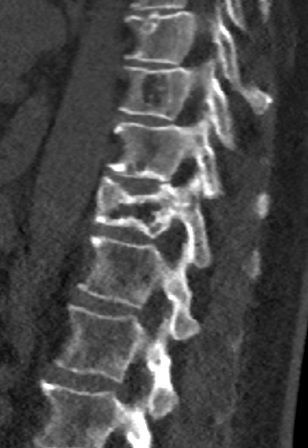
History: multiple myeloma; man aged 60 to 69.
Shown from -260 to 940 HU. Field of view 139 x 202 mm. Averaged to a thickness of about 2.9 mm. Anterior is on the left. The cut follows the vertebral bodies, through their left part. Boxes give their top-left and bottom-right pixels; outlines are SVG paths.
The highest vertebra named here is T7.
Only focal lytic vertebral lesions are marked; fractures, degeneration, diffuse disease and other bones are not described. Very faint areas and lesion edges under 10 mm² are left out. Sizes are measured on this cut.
Sagittal CT reformat of the spine, conventional reconstruction; non-contrast, dual-layer spectral CT.
Vertebrae in view: T7 to L2.
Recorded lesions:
- 15 by 10 mm focal osteolytic lesion, outline M148 75H154L156 77L163 76L165 78V81L160 82L154 87L159 98L158 106H154L149 101L145 102L143 98L142 85L147 80Z.
- 8 by 5 mm focal osteolytic lesion, at x1=136 y1=159 x2=150 y2=170.
- 8 by 5 mm focal osteolytic lesion, at x1=144 y1=135 x2=156 y2=153.
- 5 by 3 mm focal osteolytic lesion, at x1=110 y1=211 x2=120 y2=218.
- 8 by 6 mm focal osteolytic lesion, at x1=136 y1=204 x2=152 y2=218.
- 10 by 7 mm focal osteolytic lesion, at x1=84 y1=348 x2=101 y2=366.
- 12 by 8 mm focal osteolytic lesion, at x1=74 y1=405 x2=95 y2=430.